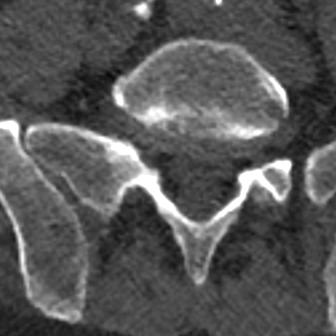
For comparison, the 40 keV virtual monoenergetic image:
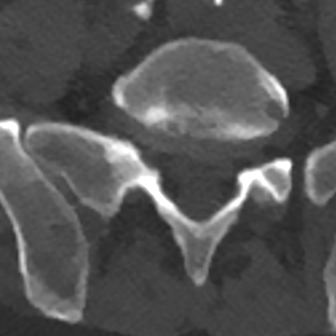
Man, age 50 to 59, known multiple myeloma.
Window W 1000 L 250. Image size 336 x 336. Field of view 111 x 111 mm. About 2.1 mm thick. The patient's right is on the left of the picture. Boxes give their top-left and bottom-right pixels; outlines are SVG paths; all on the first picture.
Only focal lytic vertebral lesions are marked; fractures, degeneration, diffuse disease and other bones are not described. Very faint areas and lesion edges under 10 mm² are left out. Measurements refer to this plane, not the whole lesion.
First image: spine CT, axial close-up, standard (polyenergetic) image; low-dose, no contrast.
Region: lumbar spine.
This is L5.
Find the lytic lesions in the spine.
Focal osteolytic lesion, 7 x 4 mm, at x1=267 y1=102 x2=281 y2=119.
In all, one focal osteolytic lesion on this image.